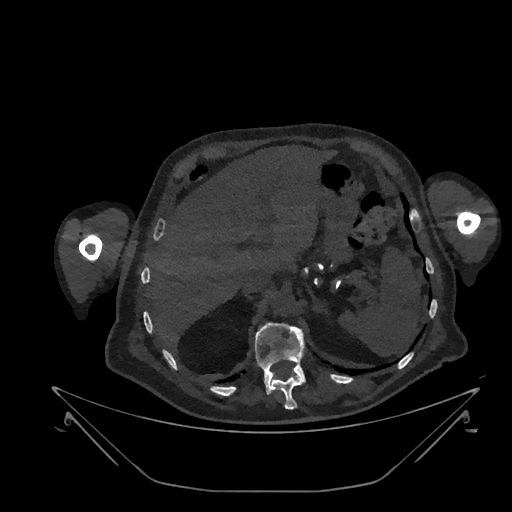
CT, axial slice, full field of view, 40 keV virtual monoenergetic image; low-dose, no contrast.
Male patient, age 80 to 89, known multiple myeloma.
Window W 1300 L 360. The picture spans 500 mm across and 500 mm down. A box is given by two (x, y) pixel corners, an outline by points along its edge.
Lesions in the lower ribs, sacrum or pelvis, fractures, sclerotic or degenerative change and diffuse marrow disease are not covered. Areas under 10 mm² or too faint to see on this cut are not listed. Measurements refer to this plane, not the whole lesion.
Region: thoracic and lumbar spine.
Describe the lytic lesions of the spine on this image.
15 x 11 mm osteolytic lesion, at (259, 345)-(270, 357).
10 x 8 mm osteolytic lesion, at (281, 330)-(289, 338).